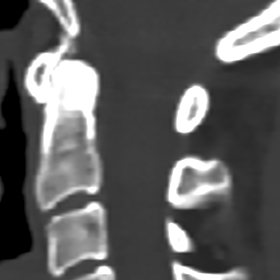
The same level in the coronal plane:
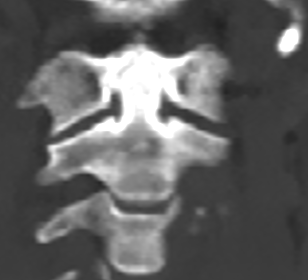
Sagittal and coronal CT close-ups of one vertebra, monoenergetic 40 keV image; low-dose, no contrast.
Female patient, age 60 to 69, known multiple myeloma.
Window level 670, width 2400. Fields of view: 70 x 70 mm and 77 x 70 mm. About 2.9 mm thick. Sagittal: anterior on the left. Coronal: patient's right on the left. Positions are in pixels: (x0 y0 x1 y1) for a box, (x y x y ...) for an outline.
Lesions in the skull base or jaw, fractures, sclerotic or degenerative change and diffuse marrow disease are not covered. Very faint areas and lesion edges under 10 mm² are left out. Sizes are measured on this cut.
Cervical spine.
Centered on C2. Neighbors in view: C1, C3 and C4.
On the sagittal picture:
No focal lytic lesion is marked on this image.
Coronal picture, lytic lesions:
No lytic lesion is recorded on this cut.